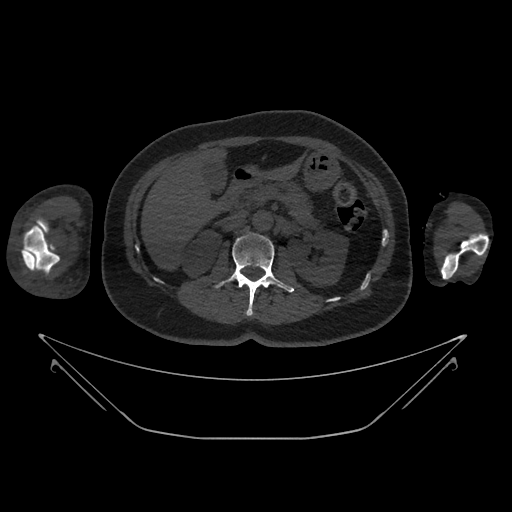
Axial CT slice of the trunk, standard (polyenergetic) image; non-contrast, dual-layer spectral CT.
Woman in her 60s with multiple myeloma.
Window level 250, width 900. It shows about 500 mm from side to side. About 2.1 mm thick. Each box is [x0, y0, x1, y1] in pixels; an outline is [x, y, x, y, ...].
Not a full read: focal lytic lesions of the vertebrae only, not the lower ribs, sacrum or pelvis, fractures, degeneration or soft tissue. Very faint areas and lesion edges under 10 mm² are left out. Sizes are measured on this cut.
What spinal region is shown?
Region: lumbar spine.
The vertebra's cross-section is at [216, 233, 293, 314].
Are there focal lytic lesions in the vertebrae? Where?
No lytic lesion is recorded on this cut.